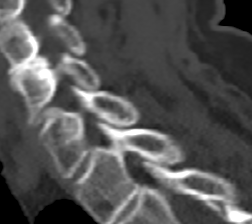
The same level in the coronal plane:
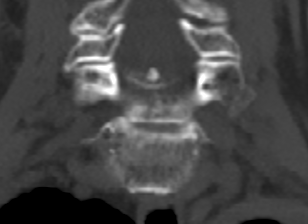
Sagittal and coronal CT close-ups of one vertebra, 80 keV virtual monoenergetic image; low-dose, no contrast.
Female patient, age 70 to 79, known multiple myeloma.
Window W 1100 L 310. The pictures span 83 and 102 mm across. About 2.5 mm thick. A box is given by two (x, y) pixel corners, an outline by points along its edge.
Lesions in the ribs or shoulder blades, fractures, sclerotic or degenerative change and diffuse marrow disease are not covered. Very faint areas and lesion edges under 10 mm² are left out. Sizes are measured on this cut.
Region: cervical and thoracic spine.
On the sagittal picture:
| Finding | Size | Location |
|---|---|---|
| lytic lesion | 6 mm | (49, 124)-(59, 140) |
| lytic lesion | 6 mm | (93, 200)-(112, 210) |
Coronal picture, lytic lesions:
| Finding | Size | Location |
|---|---|---|
| lytic lesion | 7 mm | (102, 133)-(123, 149) |
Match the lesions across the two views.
Sagittal (49, 124)-(59, 140) matches coronal (102, 133)-(123, 149).